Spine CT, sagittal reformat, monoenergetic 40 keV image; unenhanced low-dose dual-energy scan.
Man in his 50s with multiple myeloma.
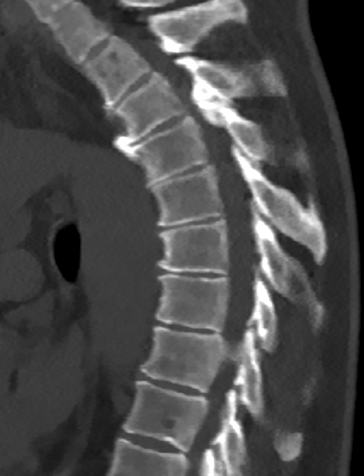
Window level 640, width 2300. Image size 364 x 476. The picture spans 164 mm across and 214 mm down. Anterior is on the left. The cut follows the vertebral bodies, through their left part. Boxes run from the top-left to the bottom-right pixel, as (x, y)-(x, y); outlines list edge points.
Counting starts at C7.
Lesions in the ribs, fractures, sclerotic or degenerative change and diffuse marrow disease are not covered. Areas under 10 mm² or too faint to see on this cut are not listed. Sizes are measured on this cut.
The image shows C7 to T10.
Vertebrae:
C7: (25, 0)-(69, 22); T1: (51, 0)-(173, 62); T2: (85, 0)-(246, 107); T3: (114, 56)-(280, 146); T4: (122, 101)-(306, 184); T5: (152, 147)-(326, 262); T6: (159, 205)-(321, 320); T7: (155, 273)-(276, 349); T8: (142, 326)-(263, 414); T9: (123, 382)-(243, 475); T10: (108, 440)-(219, 475)
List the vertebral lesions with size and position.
[{"label": "osteolytic lesion", "size": "6 x 4 mm", "location": "(162, 418)-(174, 429)"}]